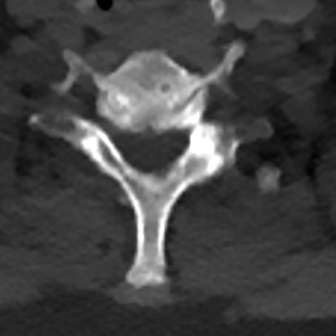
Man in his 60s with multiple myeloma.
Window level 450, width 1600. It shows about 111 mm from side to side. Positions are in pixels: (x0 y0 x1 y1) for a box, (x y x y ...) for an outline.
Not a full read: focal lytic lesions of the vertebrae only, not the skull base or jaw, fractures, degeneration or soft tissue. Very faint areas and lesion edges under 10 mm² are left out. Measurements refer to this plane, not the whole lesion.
Axial CT slice, enlarged on the vertebra, virtual monoenergetic reconstruction at 40 keV; low-dose, no contrast.
Cervical spine.
Lesions:
No lytic lesion is recorded on this cut.